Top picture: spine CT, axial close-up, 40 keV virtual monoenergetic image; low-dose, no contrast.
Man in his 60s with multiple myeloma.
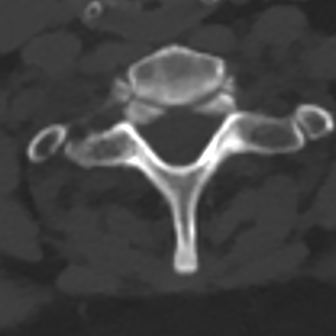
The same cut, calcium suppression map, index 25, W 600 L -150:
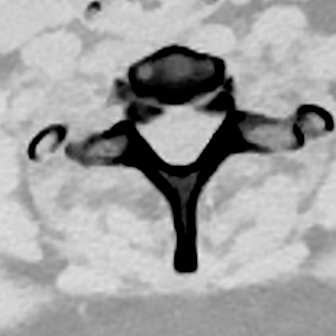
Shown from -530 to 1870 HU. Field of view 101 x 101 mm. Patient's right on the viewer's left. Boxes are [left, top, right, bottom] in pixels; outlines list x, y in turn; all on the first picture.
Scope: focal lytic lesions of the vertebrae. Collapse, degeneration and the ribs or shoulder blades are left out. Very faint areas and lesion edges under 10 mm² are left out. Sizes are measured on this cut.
The slice lies in the cervical and thoracic spine.
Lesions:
Lytic lesion, 5 x 4 mm, at [139, 63, 151, 78].
In all, one lytic lesion on this image.